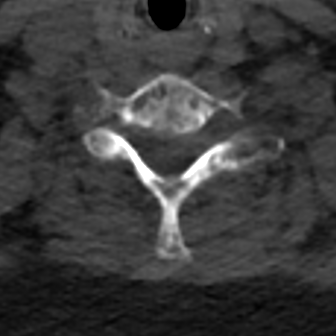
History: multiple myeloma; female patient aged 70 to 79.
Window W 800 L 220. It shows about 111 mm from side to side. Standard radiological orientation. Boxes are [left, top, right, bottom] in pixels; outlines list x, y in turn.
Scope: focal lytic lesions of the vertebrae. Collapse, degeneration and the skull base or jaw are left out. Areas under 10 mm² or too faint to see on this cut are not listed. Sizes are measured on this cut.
Spine CT, axial close-up, conventional image; non-contrast, dual-layer spectral CT.
The slice lies in the cervical spine.
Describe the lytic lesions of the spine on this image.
[{"label": "focal lytic lesion", "size": "0.6 x 0.4 cm", "location": "seen as 2 separate areas, of which the first was measured, [152, 83, 166, 97] and [134, 95, 148, 108]"}]